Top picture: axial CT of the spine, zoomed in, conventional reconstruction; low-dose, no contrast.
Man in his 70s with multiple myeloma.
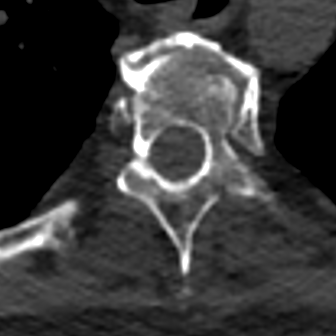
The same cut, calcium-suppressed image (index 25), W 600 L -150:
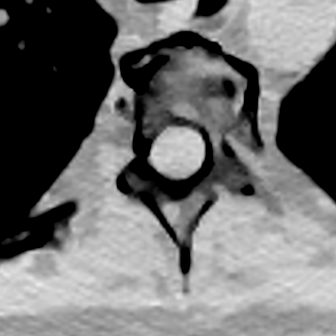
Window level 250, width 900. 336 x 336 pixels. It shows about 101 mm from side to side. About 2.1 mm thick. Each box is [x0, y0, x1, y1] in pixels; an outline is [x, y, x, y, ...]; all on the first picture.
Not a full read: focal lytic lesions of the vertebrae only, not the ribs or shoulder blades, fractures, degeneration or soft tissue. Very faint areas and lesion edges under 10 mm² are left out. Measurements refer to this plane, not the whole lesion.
Region: thoracic spine.
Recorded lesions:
7 x 4 mm focal osteolytic lesion, at [174, 102, 195, 119].
In all, one focal osteolytic lesion on this image.